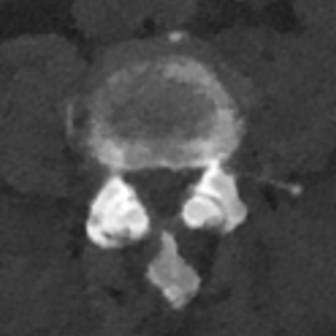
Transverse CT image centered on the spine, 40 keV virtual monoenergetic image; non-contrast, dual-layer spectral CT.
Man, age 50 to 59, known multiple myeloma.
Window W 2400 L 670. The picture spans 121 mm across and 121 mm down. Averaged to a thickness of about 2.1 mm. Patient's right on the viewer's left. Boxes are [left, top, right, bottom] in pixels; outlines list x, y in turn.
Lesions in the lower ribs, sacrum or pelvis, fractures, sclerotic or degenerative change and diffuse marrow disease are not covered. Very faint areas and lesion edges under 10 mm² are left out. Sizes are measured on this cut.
Lumbar spine.
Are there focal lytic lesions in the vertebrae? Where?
No focal lytic lesion is marked on this image.